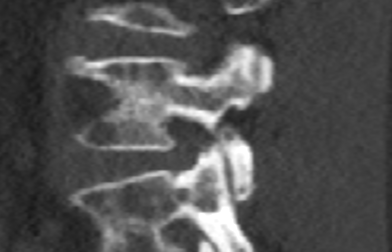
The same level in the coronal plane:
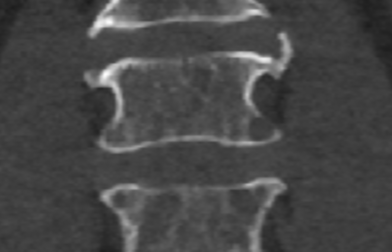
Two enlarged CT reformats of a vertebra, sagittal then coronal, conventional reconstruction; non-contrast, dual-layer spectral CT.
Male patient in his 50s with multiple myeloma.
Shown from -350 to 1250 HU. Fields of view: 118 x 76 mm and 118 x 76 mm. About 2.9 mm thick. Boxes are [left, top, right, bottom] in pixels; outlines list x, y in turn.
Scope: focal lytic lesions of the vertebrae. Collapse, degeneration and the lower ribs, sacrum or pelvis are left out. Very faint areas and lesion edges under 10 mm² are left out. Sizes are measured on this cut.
Region: lumbar spine.
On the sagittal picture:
Lytic lesion, 8 x 4 mm, at [130, 12, 156, 25]. 8 x 7 mm lytic lesion, at [90, 122, 115, 145]; mean about 40 HU. 7 x 5 mm lytic lesion, in 2 parts (size of the first), [147, 63, 166, 85] and [107, 65, 122, 73]. Lytic lesion, 12 x 9 mm, in 3 parts (size of the first), [120, 184, 152, 217], [126, 233, 153, 251] and [85, 192, 103, 209]; mean about 60 HU.
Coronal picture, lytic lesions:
Partly shown lytic lesion, at [141, 0, 219, 20]; mean about 80 HU. 25 x 16 mm lytic lesion, outline [140, 75, 158, 76, 157, 80, 149, 82, 152, 87, 164, 83, 172, 86, 171, 90, 151, 91, 152, 105, 158, 105, 164, 99, 195, 97, 200, 98, 203, 104, 195, 114, 184, 117, 180, 123, 166, 125, 160, 128, 161, 132, 154, 132, 159, 128, 152, 121, 140, 120, 124, 111, 125, 92, 122, 84, 137, 81, 136, 76]; mean about 100 HU. Lytic lesion, 5 x 4 mm, at [194, 68, 210, 82]. Lytic lesion, 8 x 7 mm, at [249, 117, 274, 140]; mean about 50 HU. Partly shown lytic lesion, in 2 parts, [136, 190, 178, 251] and [116, 194, 127, 206]; mean about 60 HU. 19 x 10 mm lytic lesion, outline [256, 188, 263, 188, 264, 195, 259, 201, 254, 220, 242, 227, 247, 240, 246, 246, 228, 242, 227, 238, 239, 226, 236, 210, 230, 203, 230, 191, 253, 191]; mean about 60 HU.
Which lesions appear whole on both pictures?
Sagittal [90, 122, 115, 145] matches coronal [249, 117, 274, 140]; AP 8 mm, transverse 8 mm, craniocaudal 7 mm.